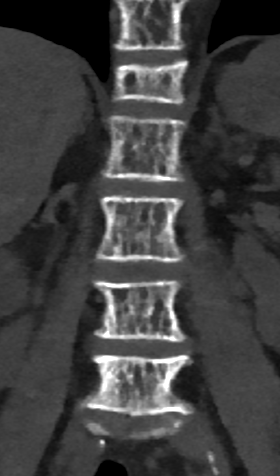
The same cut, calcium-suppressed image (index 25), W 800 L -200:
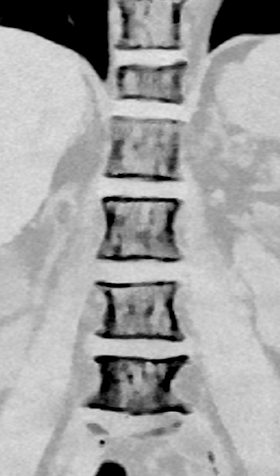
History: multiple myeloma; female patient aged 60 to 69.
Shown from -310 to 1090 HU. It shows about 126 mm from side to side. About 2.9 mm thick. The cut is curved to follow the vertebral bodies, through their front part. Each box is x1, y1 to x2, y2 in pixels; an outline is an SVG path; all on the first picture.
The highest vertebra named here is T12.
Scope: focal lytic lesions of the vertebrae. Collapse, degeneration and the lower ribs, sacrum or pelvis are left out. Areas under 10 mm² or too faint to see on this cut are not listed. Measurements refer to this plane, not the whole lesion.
First image: spine CT, coronal reformat, 40 keV virtual monoenergetic image; unenhanced low-dose dual-energy scan.
Vertebrae in view: T12 to L5.
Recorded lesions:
Partly visible focal lytic lesion, outline M154 0L167 1L171 8L169 14L171 27L167 30L169 39L162 40L159 43L149 39L146 44H142L135 31L136 28L144 29L146 27L133 17L137 6L132 4L142 3L144 5L143 16L148 18L150 16V4Z. 9 x 5 mm focal lytic lesion, seen as 2 separate areas, of which the first was measured, x1=124 y1=73 x2=135 y2=91 and x1=161 y1=75 x2=169 y2=84. Focal lytic lesion, 21 x 13 mm, seen as 4 separate areas, of which the first was measured, outline M133 126H138L142 134L139 139H133L131 142L135 158L145 163L151 158V165L146 171H132L122 163L124 159L122 148L133 130Z, x1=139 y1=132 x2=156 y2=152, x1=161 y1=125 x2=171 y2=142 and x1=159 y1=164 x2=164 y2=174. Focal lytic lesion, 30 x 22 mm, seen as 3 separate areas, of which the first was measured, outline M128 203L134 204L131 215L133 226L138 225L141 221L142 210L139 206L141 203H162L164 205L167 214L160 225V230L154 236L162 250L160 255L150 253V232L151 227L155 223L154 210L151 206L147 211V227L145 229L134 231L127 237L118 229H114L116 227L125 231L130 230L126 225L129 218L117 212L118 204Z, x1=122 y1=240 x2=143 y2=254 and x1=113 y1=234 x2=119 y2=243. Focal lytic lesion, 22 x 9 mm, seen as 4 separate areas, of which the first was measured, outline M164 287H166V290L160 299L164 307L162 313L169 320V325L167 327L168 334H162L161 330L153 331L150 322V316L155 309L157 296Z, x1=111 y1=289 x2=128 y2=315, x1=139 y1=287 x2=147 y2=299 and x1=137 y1=303 x2=145 y2=311. Focal lytic lesion, 20 x 12 mm, outline M147 363H150L154 369L143 380V389L147 391L149 384L151 385V390L145 394H140L139 389L133 387L127 394L121 397L120 387L122 384H133V377L135 375L133 370L135 366H138L142 375H145L146 372L144 370Z.
In all, six focal lytic lesions on this image.